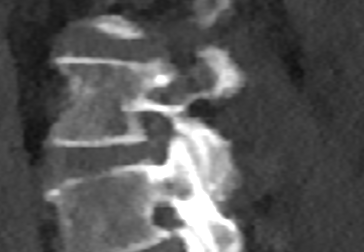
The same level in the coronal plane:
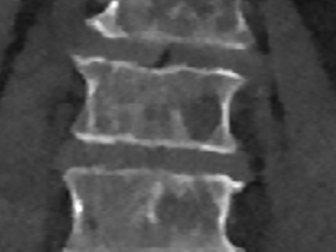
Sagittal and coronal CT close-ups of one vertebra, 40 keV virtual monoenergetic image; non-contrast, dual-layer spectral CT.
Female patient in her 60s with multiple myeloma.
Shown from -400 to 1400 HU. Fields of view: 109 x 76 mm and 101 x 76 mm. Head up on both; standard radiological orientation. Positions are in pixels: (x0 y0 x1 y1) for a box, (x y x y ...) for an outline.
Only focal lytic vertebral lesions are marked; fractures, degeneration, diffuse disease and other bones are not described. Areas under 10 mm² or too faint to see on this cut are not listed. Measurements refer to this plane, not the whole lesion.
Lumbar spine.
The pictures are centered on L3. Neighbors in view: L2 and L4.
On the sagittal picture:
1.2 x 0.6 cm focal lytic lesion, outline (72 65 85 66 96 76 100 74 99 66 105 65 110 68 110 73 102 83 93 86 90 79 82 78 83 70 74 72 70 68).
1.1 x 0.7 cm focal lytic lesion, at (103 102 127 134).
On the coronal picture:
Partly shown focal lytic lesion, in 2 parts, (147 0 212 21) and (213 0 235 30).
0.6 x 0.4 cm focal lytic lesion, at (176 18 189 34).
0.8 x 0.4 cm focal lytic lesion, at (96 105 110 132).
1.6 x 1.2 cm focal lytic lesion, in 2 parts (size of the first), (180 89 222 140) and (145 105 169 121).
0.8 x 0.3 cm focal lytic lesion, at (86 205 98 229).
2.0 x 1.7 cm focal lytic lesion, at (157 183 218 240).
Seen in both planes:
Sagittal (103 102 127 134) matches coronal (96 105 110 132); AP 7 mm, transverse 4 mm, craniocaudal 10 mm.